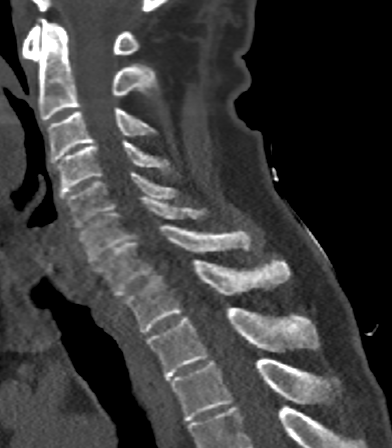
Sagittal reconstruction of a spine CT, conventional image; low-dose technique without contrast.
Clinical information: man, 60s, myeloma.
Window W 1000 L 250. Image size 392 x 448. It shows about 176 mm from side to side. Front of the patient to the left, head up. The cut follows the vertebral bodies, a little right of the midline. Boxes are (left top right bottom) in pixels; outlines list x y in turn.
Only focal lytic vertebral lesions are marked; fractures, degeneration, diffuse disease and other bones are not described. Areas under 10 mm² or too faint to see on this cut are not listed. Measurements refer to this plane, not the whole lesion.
Vertebrae in view: C1 to T4.
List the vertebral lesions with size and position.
6 mm focal lytic lesion, at (52 86 63 94). Focal lytic lesion, 11 mm, at (224 416 245 433).
In all, two focal lytic lesions on this image. Largest: 11 mm.